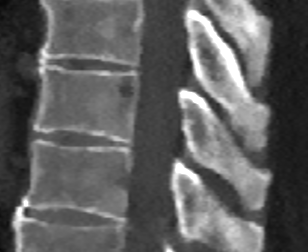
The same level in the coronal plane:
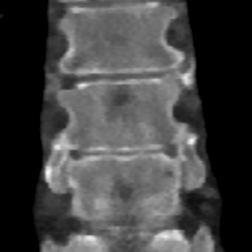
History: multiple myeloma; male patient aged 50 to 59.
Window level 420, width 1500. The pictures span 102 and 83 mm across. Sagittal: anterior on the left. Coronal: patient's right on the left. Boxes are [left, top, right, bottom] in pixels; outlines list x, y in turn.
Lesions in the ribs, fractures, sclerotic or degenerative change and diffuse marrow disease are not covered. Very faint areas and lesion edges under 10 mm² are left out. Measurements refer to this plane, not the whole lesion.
Spine CT, one level in sagittal and coronal reformats, 40 keV virtual monoenergetic image; unenhanced low-dose dual-energy scan.
Thoracic spine.
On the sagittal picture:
- Lytic lesion, 7 x 5 mm, at [119, 76, 133, 97].
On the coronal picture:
Lytic lesion, 8 x 6 mm, at [110, 84, 128, 105].
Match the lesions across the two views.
Sagittal [119, 76, 133, 97] matches coronal [110, 84, 128, 105]; AP 5 mm, transverse 6 mm, craniocaudal 7 mm.